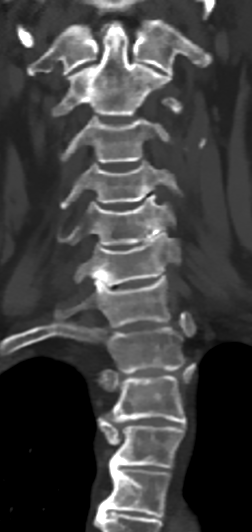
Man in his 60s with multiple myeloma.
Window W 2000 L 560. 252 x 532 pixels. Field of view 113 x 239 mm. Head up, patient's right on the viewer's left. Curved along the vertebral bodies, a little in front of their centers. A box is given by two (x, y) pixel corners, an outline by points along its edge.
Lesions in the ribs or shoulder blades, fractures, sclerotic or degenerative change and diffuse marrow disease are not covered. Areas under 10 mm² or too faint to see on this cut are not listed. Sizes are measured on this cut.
Coronal reconstruction of a spine CT, virtual monoenergetic reconstruction at 40 keV; low-dose, no contrast.
The image shows C1 to T5.
Levels:
C1: (27, 20)-(210, 75); C2: (53, 23)-(181, 116); C3: (61, 118)-(169, 162); C4: (62, 162)-(176, 207); C5: (58, 196)-(176, 245); C6: (75, 233)-(180, 284); C7: (56, 277)-(169, 326); T1: (107, 327)-(184, 373); T2: (109, 375)-(184, 422); T3: (109, 426)-(182, 467); T4: (99, 469)-(170, 516); T5: (95, 513)-(161, 531)
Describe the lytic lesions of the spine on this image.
Focal lytic lesion, 11 mm, at (112, 226)-(135, 238). 10 mm focal lytic lesion, at (144, 489)-(158, 509). Partly shown focal lytic lesion, at (119, 518)-(154, 531).
In all, three focal lytic lesions on this image.